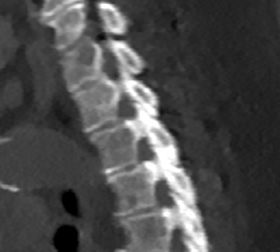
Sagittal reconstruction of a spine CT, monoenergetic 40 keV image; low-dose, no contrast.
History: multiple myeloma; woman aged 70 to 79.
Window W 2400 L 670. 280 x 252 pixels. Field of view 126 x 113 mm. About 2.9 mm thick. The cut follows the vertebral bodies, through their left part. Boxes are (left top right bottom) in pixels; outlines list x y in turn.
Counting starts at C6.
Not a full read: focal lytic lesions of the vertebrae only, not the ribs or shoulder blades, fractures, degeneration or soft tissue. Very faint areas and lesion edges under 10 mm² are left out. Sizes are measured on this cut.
Levels shown: C6 to T5.
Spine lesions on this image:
Focal osteolytic lesion, 1.1 x 0.6 cm, at (139 217 154 238).
Total: one focal osteolytic lesion.